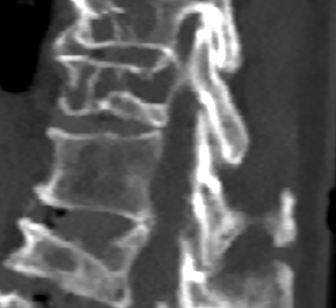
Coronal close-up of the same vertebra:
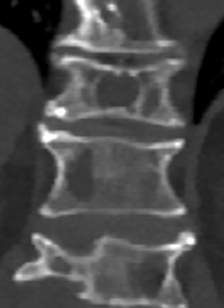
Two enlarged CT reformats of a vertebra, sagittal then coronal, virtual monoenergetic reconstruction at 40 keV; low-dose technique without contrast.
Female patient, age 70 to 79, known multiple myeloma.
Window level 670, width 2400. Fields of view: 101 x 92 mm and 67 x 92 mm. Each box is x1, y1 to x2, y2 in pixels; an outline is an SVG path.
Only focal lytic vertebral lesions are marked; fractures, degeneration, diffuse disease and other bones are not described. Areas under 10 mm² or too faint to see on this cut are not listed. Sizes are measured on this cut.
Thoracic and lumbar spine.
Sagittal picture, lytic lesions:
- Focal lytic lesion, partly visible, at x1=91 y1=0 x2=156 y2=40.
- Focal lytic lesion, 13 x 8 mm, seen as 2 separate areas, of which the first was measured, outline M108 68L113 70L112 77L115 79H125L129 74L136 81L132 86L124 85L109 90L103 96H96L95 84L101 79V73Z and outline M85 68H90V74L84 81V101L80 108H73L69 103V92L78 85L82 78V70Z.
- Focal lytic lesion, 16 x 8 mm, at x1=72 y1=144 x2=100 y2=196.
- Focal lytic lesion, 9 x 5 mm, at x1=98 y1=181 x2=123 y2=198.
- Focal lytic lesion, 9 x 6 mm, at x1=46 y1=250 x2=74 y2=270.
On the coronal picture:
- Focal lytic lesion, partly visible, seen as 2 separate areas, x1=116 y1=0 x2=151 y2=40 and x1=97 y1=0 x2=112 y2=21.
- Focal lytic lesion, 23 x 12 mm, at x1=87 y1=71 x2=158 y2=111.
- Focal lytic lesion, 16 x 9 mm, at x1=65 y1=149 x2=94 y2=201.
- Focal lytic lesion, 6 x 4 mm, at x1=52 y1=257 x2=70 y2=273.
- Focal lytic lesion, 15 x 11 mm, at x1=127 y1=253 x2=164 y2=298.
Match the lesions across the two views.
The lesion at x1=72 y1=144 x2=100 y2=196 (sagittal) is the one at x1=65 y1=149 x2=94 y2=201 (coronal): 8 mm front to back, 9 mm side to side, 16 mm tall.